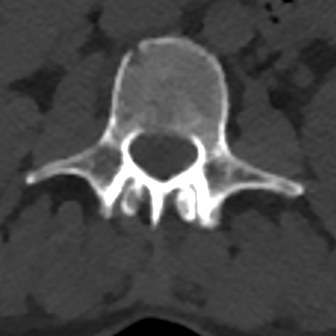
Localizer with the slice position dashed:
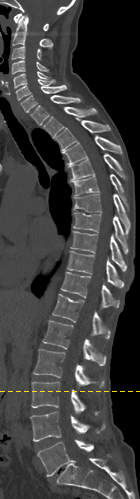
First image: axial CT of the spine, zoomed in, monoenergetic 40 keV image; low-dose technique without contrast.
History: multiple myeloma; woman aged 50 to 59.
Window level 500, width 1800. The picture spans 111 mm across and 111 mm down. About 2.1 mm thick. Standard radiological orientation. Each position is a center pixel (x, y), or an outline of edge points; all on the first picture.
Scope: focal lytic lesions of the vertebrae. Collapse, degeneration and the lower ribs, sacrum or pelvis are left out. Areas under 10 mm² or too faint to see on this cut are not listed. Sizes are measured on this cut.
The slice cuts parts of L2 and L3.
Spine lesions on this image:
10 x 7 mm focal lytic lesion, at center (105, 163). 6 x 4 mm focal lytic lesion, at center (136, 55). Focal lytic lesion, 7 x 5 mm, at center (215, 173).
Total: three focal lytic lesions. The largest measures 10 x 7 mm.